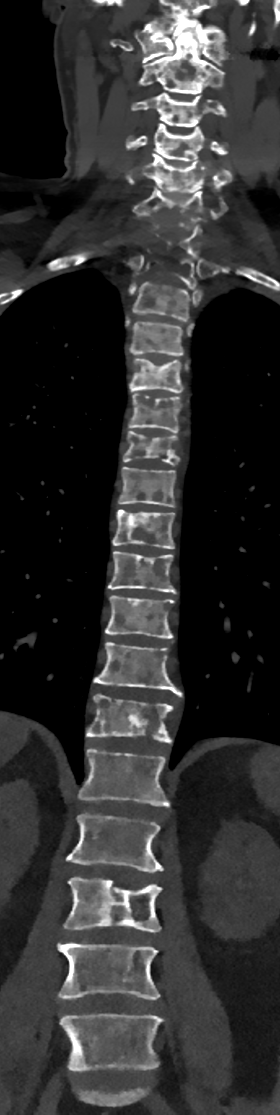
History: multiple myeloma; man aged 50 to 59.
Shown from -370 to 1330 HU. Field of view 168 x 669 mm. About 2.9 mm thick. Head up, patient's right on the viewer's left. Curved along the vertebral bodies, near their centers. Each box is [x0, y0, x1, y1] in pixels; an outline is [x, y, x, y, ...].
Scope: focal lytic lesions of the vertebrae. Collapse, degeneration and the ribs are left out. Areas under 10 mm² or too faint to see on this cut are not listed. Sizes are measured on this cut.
Coronal CT reformat of the spine, 40 keV virtual monoenergetic image; low-dose technique without contrast.
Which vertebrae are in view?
Vertebrae in view: C1 to L5.
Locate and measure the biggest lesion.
Lytic lesion, 63 x 50 mm, seen as 6 separate areas, of which the first was measured, outline [196, 200, 196, 210, 201, 215, 189, 217, 195, 225, 184, 229, 192, 233, 177, 243, 189, 255, 179, 261, 190, 266, 189, 276, 173, 274, 187, 288, 148, 280, 138, 286, 136, 278, 143, 272, 144, 255, 136, 254, 125, 262, 114, 263, 110, 249, 125, 242, 121, 236, 149, 223, 146, 217, 161, 207, 178, 207, 181, 215, 186, 216, 183, 213], [165, 300, 175, 314], [116, 270, 133, 279], [145, 299, 154, 306], [130, 290, 138, 299] and [101, 272, 112, 274].
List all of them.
Lytic lesion, 6 x 5 mm, at [167, 79, 174, 87].
Lytic lesion, 13 x 12 mm, at [175, 61, 195, 80].
Lytic lesion, 11 x 5 mm, at [196, 98, 205, 114].
Lytic lesion, 11 x 6 mm, at [172, 142, 188, 156].
Lytic lesion, 5 x 4 mm, at [173, 172, 179, 179].
Lytic lesion, 8 x 6 mm, at [193, 166, 205, 177].
Lytic lesion, 63 x 50 mm, seen as 6 separate areas, of which the first was measured, outline [196, 200, 196, 210, 201, 215, 189, 217, 195, 225, 184, 229, 192, 233, 177, 243, 189, 255, 179, 261, 190, 266, 189, 276, 173, 274, 187, 288, 148, 280, 138, 286, 136, 278, 143, 272, 144, 255, 136, 254, 125, 262, 114, 263, 110, 249, 125, 242, 121, 236, 149, 223, 146, 217, 161, 207, 178, 207, 181, 215, 186, 216, 183, 213], [165, 300, 175, 314], [116, 270, 133, 279], [145, 299, 154, 306], [130, 290, 138, 299] and [101, 272, 112, 274].
Lytic lesion, 6 x 3 mm, at [146, 340, 155, 344].
Lytic lesion, 9 x 5 mm, seen as 2 separate areas, of which the first was measured, [167, 370, 175, 384] and [134, 365, 140, 371].
Lytic lesion, 11 x 6 mm, seen as 2 separate areas, of which the first was measured, [138, 395, 154, 407] and [159, 401, 172, 407].
Lytic lesion, 10 x 5 mm, at [130, 450, 145, 458].
Lytic lesion, 5 x 3 mm, at [131, 437, 138, 442].
Lytic lesion, 5 x 4 mm, at [161, 441, 167, 447].
Lytic lesion, 4 x 3 mm, at [171, 442, 176, 448].
Lytic lesion, 8 x 6 mm, seen as 3 separate areas, of which the first was measured, [152, 489, 162, 500], [136, 492, 145, 500] and [166, 497, 171, 503].
Lytic lesion, 16 x 10 mm, seen as 2 separate areas, of which the first was measured, [133, 523, 156, 543] and [122, 532, 125, 541].
Lytic lesion, 4 x 3 mm, at [162, 524, 166, 530].
Lytic lesion, 15 x 9 mm, seen as 2 separate areas, of which the first was measured, [152, 558, 167, 581] and [120, 559, 135, 584].
Lytic lesion, 8 x 6 mm, seen as 2 separate areas, of which the first was measured, [115, 613, 125, 626] and [164, 602, 169, 610].
Lytic lesion, 6 x 4 mm, at [156, 626, 162, 633].
Lytic lesion, 7 x 5 mm, at [111, 660, 119, 670].
Lytic lesion, 8 x 4 mm, at [139, 676, 148, 684].
Lytic lesion, 6 x 3 mm, at [154, 651, 163, 655].
Lytic lesion, 6 x 5 mm, seen as 2 separate areas, of which the first was measured, [94, 722, 101, 731] and [105, 725, 109, 730].
Lytic lesion, 7 x 5 mm, at [99, 699, 109, 707].
Lytic lesion, 16 x 12 mm, at [139, 706, 160, 731].
Lytic lesion, 17 x 7 mm, at [85, 830, 112, 841].
Lytic lesion, 17 x 12 mm, seen as 2 separate areas, of which the first was measured, [129, 896, 150, 920] and [110, 905, 126, 924].
Lytic lesion, 14 x 6 mm, at [133, 951, 143, 972].